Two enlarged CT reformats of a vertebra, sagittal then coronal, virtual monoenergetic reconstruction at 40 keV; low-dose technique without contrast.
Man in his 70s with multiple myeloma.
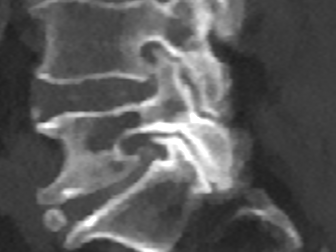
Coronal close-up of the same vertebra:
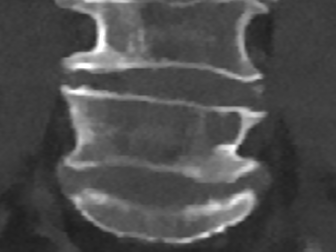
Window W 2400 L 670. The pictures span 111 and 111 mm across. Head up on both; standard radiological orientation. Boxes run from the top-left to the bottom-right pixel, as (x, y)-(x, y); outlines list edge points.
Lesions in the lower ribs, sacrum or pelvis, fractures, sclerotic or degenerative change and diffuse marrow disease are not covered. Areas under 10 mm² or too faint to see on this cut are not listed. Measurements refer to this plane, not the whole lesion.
Lumbar spine.
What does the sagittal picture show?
Focal osteolytic lesion, 20 by 10 mm, outline (126, 112) (136, 112) (139, 116) (136, 125) (123, 129) (110, 142) (111, 146) (108, 149) (91, 150) (87, 140) (93, 133) (96, 120) (103, 117) (118, 117).
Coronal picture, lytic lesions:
- Focal osteolytic lesion, 14 by 11 mm, at (206, 112)-(240, 145).
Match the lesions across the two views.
Sagittal (87, 112)-(139, 151) matches coronal (206, 112)-(240, 145); AP 17 mm, transverse 11 mm, craniocaudal 13 mm.